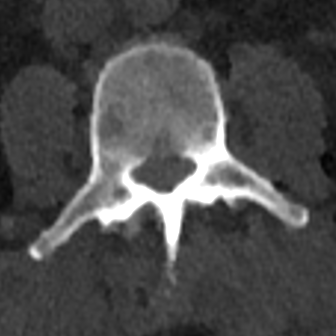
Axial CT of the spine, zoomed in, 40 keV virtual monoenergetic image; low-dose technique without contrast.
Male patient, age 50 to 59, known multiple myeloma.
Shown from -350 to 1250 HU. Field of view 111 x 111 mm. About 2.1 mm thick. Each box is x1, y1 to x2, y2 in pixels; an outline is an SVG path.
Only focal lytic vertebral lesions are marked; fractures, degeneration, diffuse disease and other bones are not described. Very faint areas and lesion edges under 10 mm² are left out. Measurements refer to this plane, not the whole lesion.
The slice lies in the lumbar spine.
Vertebra: x1=29 y1=42 x2=308 y2=261.
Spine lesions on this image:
8 x 6 mm focal osteolytic lesion, at x1=99 y1=116 x2=122 y2=138.
Summary: one focal osteolytic lesion.